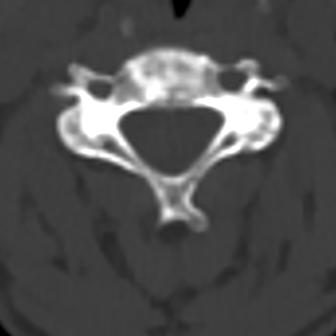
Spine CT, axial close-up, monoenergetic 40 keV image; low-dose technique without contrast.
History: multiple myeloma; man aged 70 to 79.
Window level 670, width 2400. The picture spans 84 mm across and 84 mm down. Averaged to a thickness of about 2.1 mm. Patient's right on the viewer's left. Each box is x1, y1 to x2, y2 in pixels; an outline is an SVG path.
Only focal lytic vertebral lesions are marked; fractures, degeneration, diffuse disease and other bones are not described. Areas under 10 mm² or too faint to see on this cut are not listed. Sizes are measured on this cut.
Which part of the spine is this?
Region: cervical spine.
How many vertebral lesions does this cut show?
No lytic lesion was outlined on this cut.